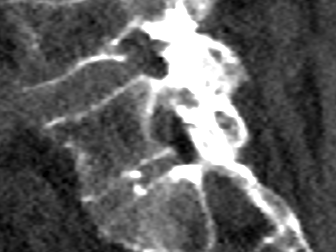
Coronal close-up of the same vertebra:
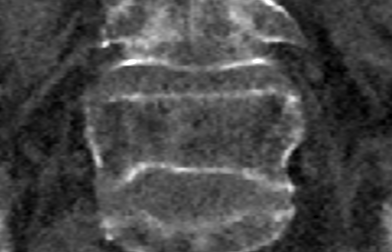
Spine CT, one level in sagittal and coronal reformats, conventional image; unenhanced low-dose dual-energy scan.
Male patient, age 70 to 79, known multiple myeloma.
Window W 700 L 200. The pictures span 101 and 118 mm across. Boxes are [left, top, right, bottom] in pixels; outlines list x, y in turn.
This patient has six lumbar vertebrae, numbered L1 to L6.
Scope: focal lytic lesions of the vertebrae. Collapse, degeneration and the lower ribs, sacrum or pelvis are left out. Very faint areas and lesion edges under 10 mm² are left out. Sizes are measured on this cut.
Lumbar spine.
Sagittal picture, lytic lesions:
13 by 10 mm lytic lesion, outline [81, 12, 89, 13, 105, 30, 98, 44, 78, 44, 68, 49, 66, 46, 74, 40, 69, 35, 69, 30, 81, 23, 78, 18]; mean about -20 HU.
12 by 8 mm lytic lesion, at [101, 105, 137, 143]; mean about -10 HU.
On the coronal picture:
- 13 by 7 mm lytic lesion, at [174, 42, 215, 65]; mean about 50 HU.
- 6 by 5 mm lytic lesion, at [105, 102, 121, 118].
- 15 by 12 mm lytic lesion, outline [271, 97, 280, 104, 281, 114, 265, 136, 279, 138, 280, 142, 255, 142, 246, 127, 239, 123, 254, 119, 254, 114]; mean about 0 HU.
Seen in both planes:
The lesion at [101, 105, 137, 143] (sagittal) is the one at [239, 97, 281, 143] (coronal): 11 mm front to back, 13 mm side to side, 14 mm tall.